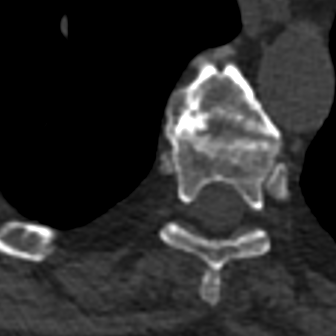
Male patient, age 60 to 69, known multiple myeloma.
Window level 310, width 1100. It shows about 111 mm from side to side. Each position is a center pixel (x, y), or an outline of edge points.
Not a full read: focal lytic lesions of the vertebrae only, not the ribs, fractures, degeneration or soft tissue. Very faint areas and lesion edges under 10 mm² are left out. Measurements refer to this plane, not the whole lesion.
Transverse CT image centered on the spine, conventional reconstruction; unenhanced low-dose dual-energy scan.
Thoracic spine.
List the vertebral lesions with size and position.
No focal lytic lesion is marked on this image.